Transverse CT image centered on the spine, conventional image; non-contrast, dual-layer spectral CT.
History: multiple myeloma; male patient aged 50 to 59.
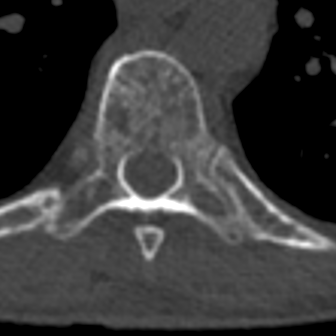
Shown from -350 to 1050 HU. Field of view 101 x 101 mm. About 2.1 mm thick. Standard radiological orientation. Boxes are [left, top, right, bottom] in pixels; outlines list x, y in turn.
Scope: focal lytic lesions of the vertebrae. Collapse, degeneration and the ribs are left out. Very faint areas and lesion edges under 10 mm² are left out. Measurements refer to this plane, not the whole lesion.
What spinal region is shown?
Thoracic spine.
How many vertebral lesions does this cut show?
Three focal lytic lesions.
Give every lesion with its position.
- 8 x 5 mm focal lytic lesion, at [109, 109, 128, 132].
- 9 x 5 mm focal lytic lesion, outline [150, 57, 156, 58, 159, 64, 156, 79, 142, 84, 139, 77, 148, 73].
- 5 x 4 mm focal lytic lesion, at [164, 85, 179, 98].